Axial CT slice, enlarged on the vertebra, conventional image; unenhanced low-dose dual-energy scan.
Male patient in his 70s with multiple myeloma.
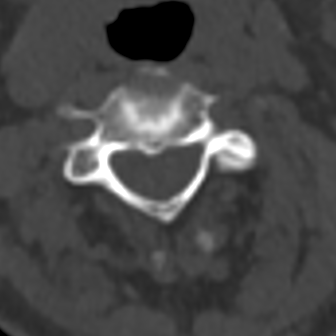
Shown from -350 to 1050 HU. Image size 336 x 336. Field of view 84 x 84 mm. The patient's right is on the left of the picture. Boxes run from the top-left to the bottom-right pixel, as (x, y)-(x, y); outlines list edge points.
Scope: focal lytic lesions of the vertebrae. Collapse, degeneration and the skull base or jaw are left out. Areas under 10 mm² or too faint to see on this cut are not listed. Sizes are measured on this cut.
Cervical spine.
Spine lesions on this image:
No focal lytic lesion is marked on this image.